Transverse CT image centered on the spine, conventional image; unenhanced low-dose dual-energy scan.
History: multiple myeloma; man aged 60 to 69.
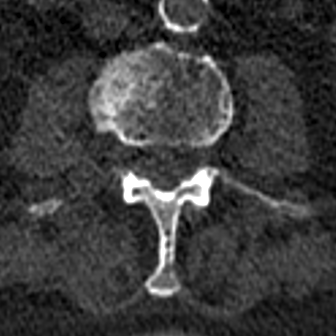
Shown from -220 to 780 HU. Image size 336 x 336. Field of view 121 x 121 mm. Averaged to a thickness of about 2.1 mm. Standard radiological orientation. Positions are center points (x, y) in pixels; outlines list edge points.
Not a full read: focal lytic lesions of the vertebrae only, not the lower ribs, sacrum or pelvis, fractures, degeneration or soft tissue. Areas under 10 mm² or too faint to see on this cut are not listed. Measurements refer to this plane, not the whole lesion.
The slice lies in the lumbar spine.
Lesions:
Focal osteolytic lesion, 18 by 7 mm, seen as 4 separate areas, of which the first was measured, outline (160, 89) (171, 89) (172, 91) (171, 115) (172, 122) (177, 125) (177, 130) (171, 138) (159, 132) (159, 125) (162, 121) (159, 116) (162, 110) (159, 105) (162, 96) (159, 92), outline (191, 60) (194, 60) (199, 66) (199, 77) (190, 87) (179, 90) (173, 84) (173, 73) (176, 67) (181, 67) (184, 62), outline (209, 71) (218, 77) (220, 90) (218, 102) (212, 106) (212, 119) (208, 124) (208, 108) (211, 104) (211, 97) (208, 92) and center (164, 61).